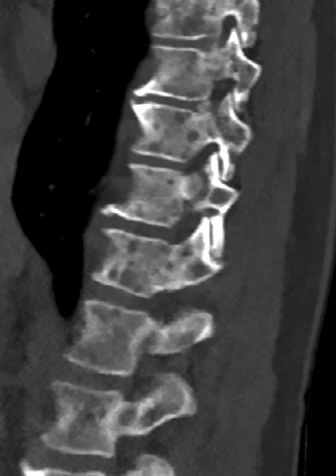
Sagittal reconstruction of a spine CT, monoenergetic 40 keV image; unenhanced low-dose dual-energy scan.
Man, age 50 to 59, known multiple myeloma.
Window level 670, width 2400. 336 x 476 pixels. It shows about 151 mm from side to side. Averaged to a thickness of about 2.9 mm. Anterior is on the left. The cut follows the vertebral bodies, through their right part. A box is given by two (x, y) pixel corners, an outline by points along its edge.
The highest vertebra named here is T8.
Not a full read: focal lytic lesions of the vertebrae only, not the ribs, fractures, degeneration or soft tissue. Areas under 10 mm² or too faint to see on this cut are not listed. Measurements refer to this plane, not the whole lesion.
The image shows T8 to L3.
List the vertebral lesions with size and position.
- 15 mm osteolytic lesion, outline (196, 6) (199, 6) (203, 11) (201, 16) (204, 21) (201, 28) (202, 31) (193, 31) (188, 35) (184, 35) (181, 32) (181, 27) (175, 27) (175, 24) (181, 26) (186, 17) (194, 14).
- 4 mm osteolytic lesion, at (150, 145)-(158, 150).
- 6 mm osteolytic lesion, at (175, 113)-(184, 123).
- 5 mm osteolytic lesion, at (188, 131)-(197, 140).
- 12 mm osteolytic lesion, at (120, 270)-(141, 291).
- 5 mm osteolytic lesion, at (128, 241)-(135, 251).
- 14 mm osteolytic lesion, at (76, 395)-(100, 422).
- 6 mm osteolytic lesion, at (149, 410)-(156, 421).